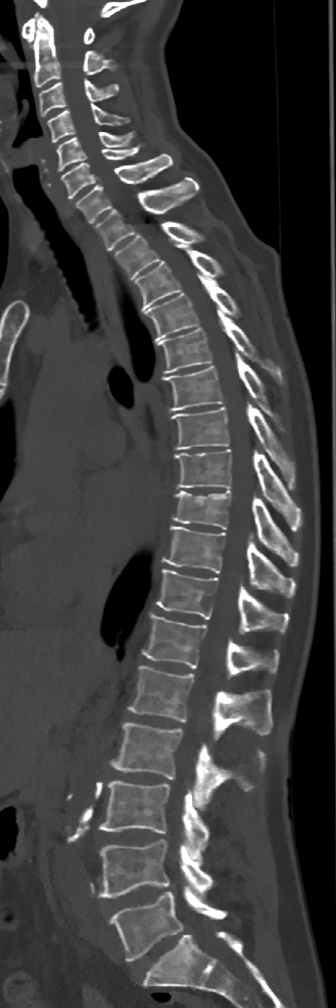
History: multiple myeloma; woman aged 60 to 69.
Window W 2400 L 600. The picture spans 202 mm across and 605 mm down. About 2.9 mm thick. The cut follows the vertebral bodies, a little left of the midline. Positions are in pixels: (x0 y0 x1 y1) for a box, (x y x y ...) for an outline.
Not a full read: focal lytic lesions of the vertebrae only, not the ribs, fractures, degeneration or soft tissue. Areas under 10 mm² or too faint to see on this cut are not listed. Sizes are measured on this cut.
Sagittal CT reformat of the spine, 40 keV virtual monoenergetic image; unenhanced low-dose dual-energy scan.
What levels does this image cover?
The image shows C1 to L5.
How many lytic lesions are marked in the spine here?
Nine focal lytic lesions.
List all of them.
- 5 by 3 mm focal lytic lesion, at (62 153 67 159).
- 8 by 2 mm focal lytic lesion, at (93 195 106 198).
- 7 by 3 mm focal lytic lesion, at (147 290 152 301).
- 9 by 3 mm focal lytic lesion, at (161 317 166 331).
- 5 by 3 mm focal lytic lesion, at (168 341 175 346).
- 5 by 3 mm focal lytic lesion, at (217 537 223 543).
- 10 by 7 mm focal lytic lesion, at (200 597 212 611).
- 8 by 5 mm focal lytic lesion, at (133 863 145 871).
- 5 by 3 mm focal lytic lesion, in 2 parts (size of the first), (163 904 169 910) and (169 920 174 926).